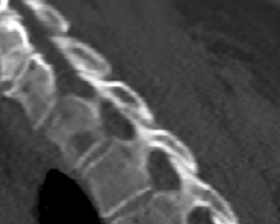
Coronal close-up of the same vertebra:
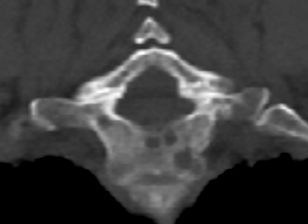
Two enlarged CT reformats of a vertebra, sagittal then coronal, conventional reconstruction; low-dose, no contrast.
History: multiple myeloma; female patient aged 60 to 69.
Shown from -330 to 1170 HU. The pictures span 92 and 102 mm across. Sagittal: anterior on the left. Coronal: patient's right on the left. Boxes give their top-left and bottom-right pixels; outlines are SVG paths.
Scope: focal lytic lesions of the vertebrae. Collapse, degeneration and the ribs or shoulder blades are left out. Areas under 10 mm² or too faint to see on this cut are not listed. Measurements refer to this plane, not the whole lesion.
The pictures show the cervical and thoracic spine.
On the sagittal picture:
7 x 6 mm osteolytic lesion, at x1=73 y1=132 x2=92 y2=152.
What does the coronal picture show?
7 x 6 mm osteolytic lesion, at x1=174 y1=148 x2=191 y2=168.
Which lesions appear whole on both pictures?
Sagittal x1=73 y1=132 x2=92 y2=152 matches coronal x1=174 y1=148 x2=191 y2=168.